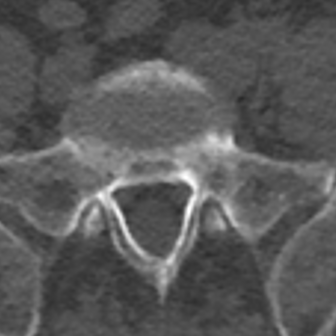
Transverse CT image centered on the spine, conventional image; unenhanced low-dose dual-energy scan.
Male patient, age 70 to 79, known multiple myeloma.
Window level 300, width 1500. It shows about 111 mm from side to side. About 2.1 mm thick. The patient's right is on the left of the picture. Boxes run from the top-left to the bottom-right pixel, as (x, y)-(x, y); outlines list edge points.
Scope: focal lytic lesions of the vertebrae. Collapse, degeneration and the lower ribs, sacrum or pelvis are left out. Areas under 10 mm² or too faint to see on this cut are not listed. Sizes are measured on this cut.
The slice lies in the lumbar spine.
The vertebra's cross-section is at (84, 61)-(225, 235).
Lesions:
No lytic lesion was outlined on this cut.